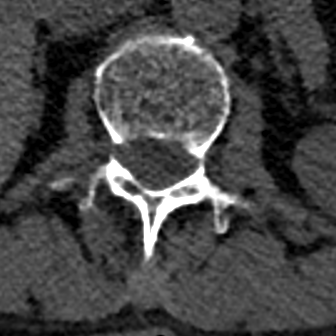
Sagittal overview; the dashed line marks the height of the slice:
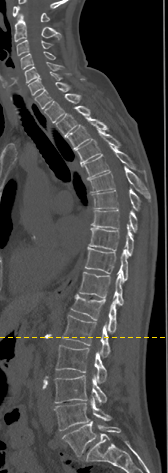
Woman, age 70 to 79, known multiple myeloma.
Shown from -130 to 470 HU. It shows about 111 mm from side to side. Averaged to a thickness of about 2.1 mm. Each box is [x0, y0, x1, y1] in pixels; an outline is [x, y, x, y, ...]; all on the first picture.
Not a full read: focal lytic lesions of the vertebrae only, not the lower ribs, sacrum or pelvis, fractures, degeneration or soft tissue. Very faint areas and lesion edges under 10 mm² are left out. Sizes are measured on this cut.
Top picture: axial CT slice, enlarged on the vertebra, conventional image; unenhanced low-dose dual-energy scan.
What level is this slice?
This is L1.
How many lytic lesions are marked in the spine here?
One lytic lesion.
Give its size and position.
- Lytic lesion, 8 by 4 mm, at [104, 76, 116, 99].